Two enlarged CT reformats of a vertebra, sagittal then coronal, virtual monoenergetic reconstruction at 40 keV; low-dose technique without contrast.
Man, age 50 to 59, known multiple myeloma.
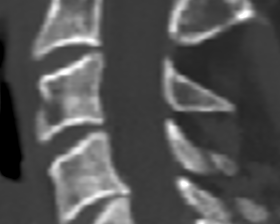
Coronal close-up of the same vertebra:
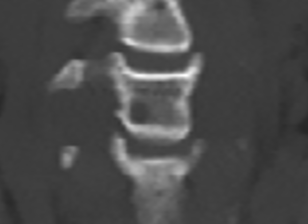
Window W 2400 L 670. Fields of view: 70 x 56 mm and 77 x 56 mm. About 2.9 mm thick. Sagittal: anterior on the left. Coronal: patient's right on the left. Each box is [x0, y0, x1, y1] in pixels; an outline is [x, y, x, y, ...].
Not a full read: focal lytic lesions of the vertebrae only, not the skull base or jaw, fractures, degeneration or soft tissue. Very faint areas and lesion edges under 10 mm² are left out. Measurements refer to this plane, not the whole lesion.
Region: cervical spine.
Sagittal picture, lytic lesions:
| Label | Size on this cut | Position |
|---|---|---|
| focal lytic lesion | 0.6 x 0.4 cm | [44, 102, 59, 124] |
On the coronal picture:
| Label | Size on this cut | Position |
|---|---|---|
| focal lytic lesion | 0.8 x 0.5 cm | [130, 101, 156, 123] |
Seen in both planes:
The lesion at [44, 102, 59, 124] (sagittal) is the one at [130, 101, 156, 123] (coronal): 4 mm front to back, 7 mm side to side, 6 mm tall.